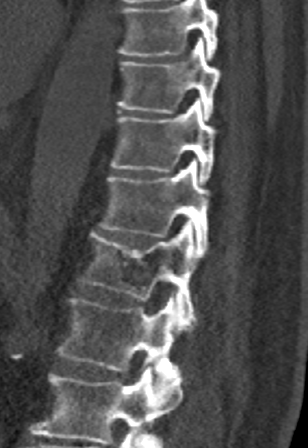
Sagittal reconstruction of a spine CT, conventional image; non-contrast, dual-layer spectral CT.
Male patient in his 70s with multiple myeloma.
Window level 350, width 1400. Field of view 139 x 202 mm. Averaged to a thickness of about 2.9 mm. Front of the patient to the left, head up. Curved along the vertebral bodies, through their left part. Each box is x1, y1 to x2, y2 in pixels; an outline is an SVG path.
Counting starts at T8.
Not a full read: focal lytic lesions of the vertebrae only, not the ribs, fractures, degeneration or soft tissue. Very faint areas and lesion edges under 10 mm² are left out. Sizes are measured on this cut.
Vertebrae in view: T8 to L3.
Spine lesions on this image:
29 x 14 mm osteolytic lesion, outline M156 249L169 253L174 250L179 251L181 259L177 263L175 270L173 268L174 263L169 255L158 262V270L151 276L148 286L131 285L122 279V267L127 266L129 260H135L140 266L144 267L148 264L144 261L146 254H151Z.
Summary: one osteolytic lesion.